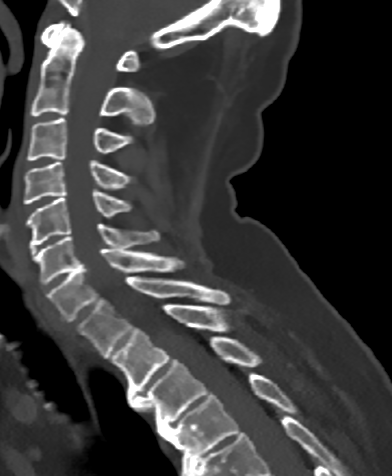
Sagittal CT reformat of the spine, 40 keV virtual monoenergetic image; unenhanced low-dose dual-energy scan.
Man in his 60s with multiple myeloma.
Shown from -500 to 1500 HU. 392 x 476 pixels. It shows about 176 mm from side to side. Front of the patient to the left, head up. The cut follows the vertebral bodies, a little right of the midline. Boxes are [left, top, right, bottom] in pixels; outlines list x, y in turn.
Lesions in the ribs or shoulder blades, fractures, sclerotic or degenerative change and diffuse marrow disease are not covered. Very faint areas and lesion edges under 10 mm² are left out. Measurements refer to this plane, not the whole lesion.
Vertebrae in view: C1 to T5.
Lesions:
Focal osteolytic lesion, 7 x 5 mm, at [110, 94, 124, 106]. Focal osteolytic lesion, 7 x 6 mm, at [39, 221, 53, 234]. Focal osteolytic lesion, 5 x 3 mm, at [64, 255, 70, 264].
Summary: three focal osteolytic lesions.